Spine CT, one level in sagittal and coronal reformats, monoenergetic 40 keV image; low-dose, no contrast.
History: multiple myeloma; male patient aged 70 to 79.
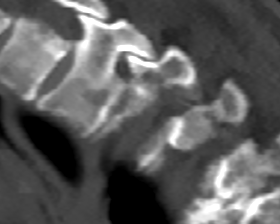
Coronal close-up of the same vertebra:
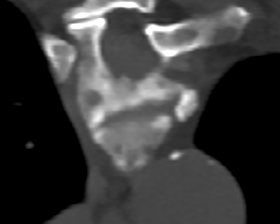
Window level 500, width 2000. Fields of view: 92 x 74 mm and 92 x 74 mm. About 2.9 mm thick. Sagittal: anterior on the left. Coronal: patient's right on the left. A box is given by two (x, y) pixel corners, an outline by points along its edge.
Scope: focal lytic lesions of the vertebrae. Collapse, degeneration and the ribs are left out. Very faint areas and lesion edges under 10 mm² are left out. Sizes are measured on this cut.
Thoracic spine.
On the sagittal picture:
| Finding | Size | Location |
|---|---|---|
| focal lytic lesion | 8 x 4 mm | (93, 89)-(109, 108) |
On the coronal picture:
| Label | Size on this cut | Position |
|---|---|---|
| focal lytic lesion | 6 x 5 mm | (86, 91)-(100, 108) |
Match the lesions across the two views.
Sagittal (93, 89)-(109, 108) matches coronal (86, 91)-(100, 108).